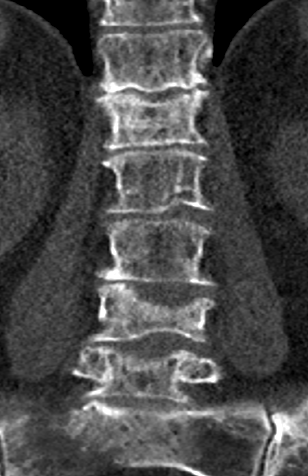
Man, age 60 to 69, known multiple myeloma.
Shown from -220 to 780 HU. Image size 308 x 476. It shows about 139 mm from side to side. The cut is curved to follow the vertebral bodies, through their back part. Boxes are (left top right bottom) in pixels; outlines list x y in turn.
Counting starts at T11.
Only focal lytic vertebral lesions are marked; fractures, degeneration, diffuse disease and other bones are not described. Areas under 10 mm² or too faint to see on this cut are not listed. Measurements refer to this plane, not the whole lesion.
Spine CT, coronal reformat, conventional reconstruction; non-contrast, dual-layer spectral CT.
Vertebrae in view: T11 to L5.
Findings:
| Finding | Size | Location |
|---|---|---|
| focal lytic lesion | 12 x 4 mm | (179 38 189 63) |
| focal lytic lesion | 8 x 3 mm | (177 191 193 198) |
| focal lytic lesion | 18 x 11 mm, about 20 HU inside | in 2 parts (size of the first), (144 227 167 265) and (185 235 195 257) |
| focal lytic lesion | 4 x 3 mm | (105 298 113 306) |
| focal lytic lesion | 10 x 6 mm | (136 373 158 386) |